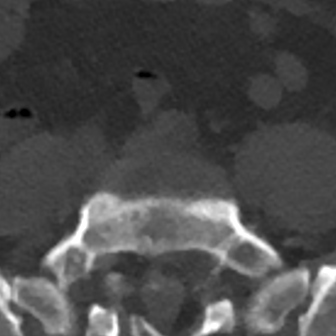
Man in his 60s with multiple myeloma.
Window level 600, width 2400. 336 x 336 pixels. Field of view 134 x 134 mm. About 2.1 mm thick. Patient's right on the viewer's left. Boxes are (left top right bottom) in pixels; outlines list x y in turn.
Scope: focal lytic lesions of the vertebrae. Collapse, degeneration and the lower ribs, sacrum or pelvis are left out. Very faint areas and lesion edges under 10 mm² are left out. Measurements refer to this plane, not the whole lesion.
Spine CT, axial close-up, 40 keV virtual monoenergetic image; non-contrast, dual-layer spectral CT.
The slice lies in the lumbar spine.
The vertebra's cross-section is at (45 194 280 286).
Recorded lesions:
No focal lytic lesion is marked on this image.